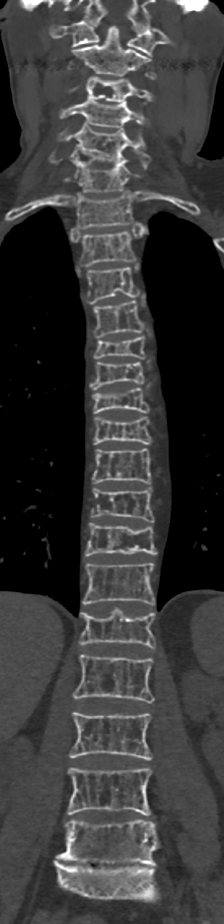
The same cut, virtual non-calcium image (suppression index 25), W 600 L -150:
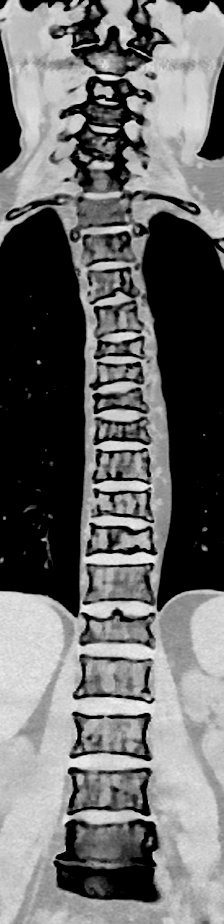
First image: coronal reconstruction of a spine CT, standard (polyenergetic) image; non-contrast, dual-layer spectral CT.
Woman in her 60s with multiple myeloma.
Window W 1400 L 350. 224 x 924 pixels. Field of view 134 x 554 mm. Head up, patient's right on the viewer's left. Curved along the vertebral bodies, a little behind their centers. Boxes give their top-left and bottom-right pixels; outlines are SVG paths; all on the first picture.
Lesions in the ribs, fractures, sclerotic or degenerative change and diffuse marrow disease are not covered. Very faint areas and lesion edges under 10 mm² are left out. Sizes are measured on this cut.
Levels shown: C1 to L5.
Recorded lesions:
| Label | Size on this cut | Position |
|---|---|---|
| focal osteolytic lesion | 7 x 4 mm | x1=98 y1=59 x2=108 y2=68 |
| focal osteolytic lesion | 12 x 7 mm, mean about 0 HU | x1=94 y1=84 x2=112 y2=97 |
| focal osteolytic lesion | 17 x 5 mm | x1=93 y1=110 x2=120 y2=118 |
| focal osteolytic lesion | 11 x 9 mm, mean about 30 HU | x1=96 y1=137 x2=114 y2=151 |
| focal osteolytic lesion | 8 x 4 mm | x1=78 y1=151 x2=89 y2=160 |
| focal osteolytic lesion | 9 x 8 mm, mean about 70 HU | x1=93 y1=175 x2=107 y2=189 |
| focal osteolytic lesion | 10 x 4 mm | x1=94 y1=244 x2=102 y2=258 |
| focal osteolytic lesion | 5 x 3 mm | x1=114 y1=239 x2=118 y2=247 |
| focal osteolytic lesion | 12 x 5 mm | seen as 2 separate areas, of which the first was measured, x1=89 y1=280 x2=98 y2=299 and x1=123 y1=272 x2=129 y2=280 |
| focal osteolytic lesion | 10 x 4 mm | seen as 2 separate areas, of which the first was measured, x1=120 y1=311 x2=126 y2=327 and x1=130 y1=315 x2=138 y2=328 |
| focal osteolytic lesion | 5 x 4 mm | x1=107 y1=346 x2=114 y2=352 |
| focal osteolytic lesion | 9 x 7 mm, mean about -20 HU | x1=129 y1=342 x2=140 y2=354 |
| focal osteolytic lesion | 9 x 5 mm | seen as 2 separate areas, of which the first was measured, x1=100 y1=366 x2=107 y2=380 and x1=127 y1=369 x2=135 y2=377 |
| focal osteolytic lesion | 6 x 3 mm | x1=97 y1=400 x2=103 y2=407 |
| focal osteolytic lesion | 12 x 5 mm, mean about 10 HU | x1=115 y1=395 x2=133 y2=404 |
| focal osteolytic lesion | 8 x 4 mm | x1=99 y1=424 x2=106 y2=436 |
| focal osteolytic lesion | 16 x 9 mm, mean about 20 HU | seen as 3 separate areas, of which the first was measured, x1=131 y1=454 x2=146 y2=478, x1=97 y1=455 x2=108 y2=476 and x1=110 y1=455 x2=118 y2=475 |
| focal osteolytic lesion | 14 x 8 mm, mean about -50 HU | seen as 3 separate areas, of which the first was measured, x1=115 y1=494 x2=135 y2=513, x1=96 y1=494 x2=111 y2=509 and x1=136 y1=495 x2=145 y2=515 |
| focal osteolytic lesion | 22 x 10 mm, mean about -10 HU | seen as 2 separate areas, of which the first was measured, x1=115 y1=532 x2=149 y2=548 and x1=91 y1=529 x2=107 y2=547 |
| focal osteolytic lesion | 17 x 12 mm, mean about 0 HU | seen as 2 separate areas, of which the first was measured, x1=94 y1=569 x2=113 y2=596 and x1=136 y1=586 x2=143 y2=596 |
| focal osteolytic lesion | 11 x 6 mm, mean about -40 HU | seen as 2 separate areas, of which the first was measured, x1=91 y1=621 x2=101 y2=637 and x1=105 y1=622 x2=111 y2=633 |
| focal osteolytic lesion | 20 x 11 mm, mean about -20 HU | seen as 5 separate areas, of which the first was measured, x1=97 y1=660 x2=114 y2=690, x1=130 y1=664 x2=143 y2=695, x1=86 y1=660 x2=92 y2=680, x1=122 y1=671 x2=126 y2=693 and x1=86 y1=684 x2=93 y2=691 |
| focal osteolytic lesion | 20 x 10 mm, mean about -10 HU | seen as 3 separate areas, of which the first was measured, x1=124 y1=719 x2=140 y2=751, x1=81 y1=719 x2=98 y2=748 and x1=103 y1=738 x2=108 y2=748 |
| focal osteolytic lesion | 21 x 12 mm, mean about -30 HU | seen as 5 separate areas, of which the first was measured, outline M114 774H117L119 776V784H111L108 787L110 792L109 802L106 805H101L99 797L104 789V785L101 781V778L103 775L109 778Z, x1=130 y1=772 x2=145 y2=802, x1=76 y1=788 x2=86 y2=801, x1=78 y1=774 x2=83 y2=786 and x1=89 y1=774 x2=94 y2=785 |
| focal osteolytic lesion | 7 x 3 mm | x1=78 y1=830 x2=84 y2=839 |
| focal osteolytic lesion | 5 x 4 mm | x1=135 y1=835 x2=141 y2=842 |